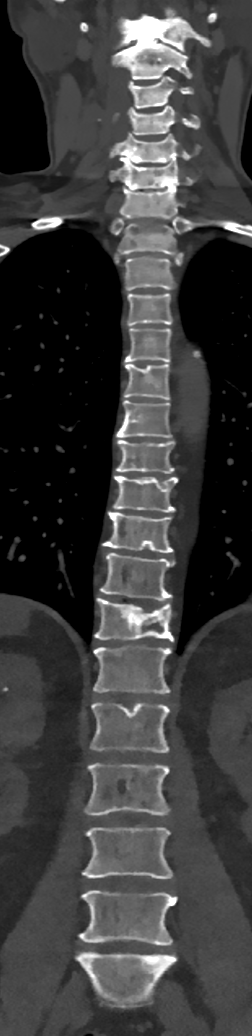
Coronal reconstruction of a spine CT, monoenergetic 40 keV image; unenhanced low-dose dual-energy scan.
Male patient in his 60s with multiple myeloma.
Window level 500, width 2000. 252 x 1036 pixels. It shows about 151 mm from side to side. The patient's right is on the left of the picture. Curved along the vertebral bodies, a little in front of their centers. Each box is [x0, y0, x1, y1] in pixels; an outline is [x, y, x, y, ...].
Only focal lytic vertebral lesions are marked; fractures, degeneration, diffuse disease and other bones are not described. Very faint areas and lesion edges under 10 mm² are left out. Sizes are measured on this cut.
Levels shown: C1 to L5.
Lesions:
- 12 by 5 mm osteolytic lesion, at [118, 519, 126, 539].
- 12 by 6 mm osteolytic lesion, at [121, 564, 130, 583].
- 13 by 6 mm osteolytic lesion, at [142, 623, 163, 632].
- 9 by 6 mm osteolytic lesion, at [117, 779, 126, 793].